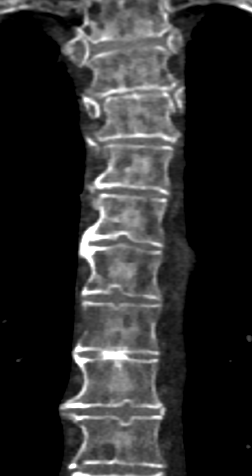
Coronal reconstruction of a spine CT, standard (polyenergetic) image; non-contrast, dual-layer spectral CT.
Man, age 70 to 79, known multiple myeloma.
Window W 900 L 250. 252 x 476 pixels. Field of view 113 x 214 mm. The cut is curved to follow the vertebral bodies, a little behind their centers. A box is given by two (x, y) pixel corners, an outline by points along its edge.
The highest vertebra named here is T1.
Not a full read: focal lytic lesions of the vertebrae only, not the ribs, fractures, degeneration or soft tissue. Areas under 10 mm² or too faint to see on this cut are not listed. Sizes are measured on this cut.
Vertebrae in view: T1 to T9.
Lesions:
[{"label": "focal lytic lesion", "size": "1.2 x 0.6 cm", "location": "(89, 3)-(103, 28)", "density": "attenuation near -50 HU"},
{"label": "focal lytic lesion", "size": "partly visible", "location": "seen as 3 separate areas, (148, 0)-(157, 15), (126, 0)-(140, 7) and (110, 2)-(116, 11)"},
{"label": "focal lytic lesion", "size": "0.5 x 0.3 cm", "location": "(125, 75)-(132, 85)"},
{"label": "focal lytic lesion", "size": "0.7 x 0.4 cm", "location": "(117, 156)-(131, 167)"},
{"label": "focal lytic lesion", "size": "1.1 x 0.5 cm", "location": "(152, 161)-(163, 184)"},
{"label": "focal lytic lesion", "size": "1.6 x 0.7 cm", "location": "outline (146, 203) (153, 208) (150, 213) (153, 214) (157, 220) (157, 228) (159, 230) (155, 236) (145, 233) (147, 219) (143, 214) (145, 212)", "density": "attenuation near 30 HU"},
{"label": "focal lytic lesion", "size": "1.3 x 0.6 cm", "location": "outline (97, 251) (100, 251) (107, 256) (108, 278) (104, 278) (98, 274) (95, 269) (95, 253)", "density": "attenuation near 50 HU"},
{"label": "focal lytic lesion", "size": "1.4 x 0.7 cm", "location": "outline (143, 260) (146, 260) (148, 263) (147, 267) (150, 271) (151, 279) (145, 288) (137, 288) (136, 271)", "density": "attenuation near 10 HU"},
{"label": "focal lytic lesion", "size": "1.8 x 1.0 cm", "location": "outline (87, 307) (98, 307) (98, 320) (103, 325) (103, 329) (97, 331) (87, 344) (82, 344) (82, 338) (86, 334) (84, 329) (84, 311)", "density": "attenuation near 50 HU"},
{"label": "focal lytic lesion", "size": "0.6 x 0.4 cm", "location": "(123, 315)-(131, 327)"},
{"label": "focal lytic lesion", "size": "1.7 x 0.6 cm", "location": "outline (139, 312) (142, 313) (144, 321) (148, 324) (148, 346) (146, 348) (136, 345) (136, 337) (141, 332) (138, 320)", "density": "attenuation near 40 HU"},
{"label": "focal lytic lesion", "size": "1.1 x 0.7 cm", "location": "(90, 444)-(114, 458)", "density": "attenuation near 10 HU"}]